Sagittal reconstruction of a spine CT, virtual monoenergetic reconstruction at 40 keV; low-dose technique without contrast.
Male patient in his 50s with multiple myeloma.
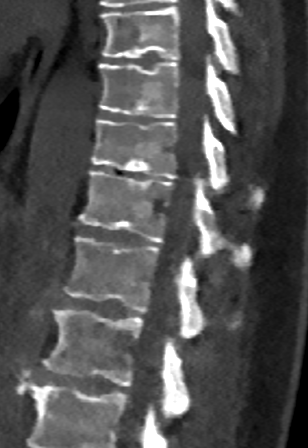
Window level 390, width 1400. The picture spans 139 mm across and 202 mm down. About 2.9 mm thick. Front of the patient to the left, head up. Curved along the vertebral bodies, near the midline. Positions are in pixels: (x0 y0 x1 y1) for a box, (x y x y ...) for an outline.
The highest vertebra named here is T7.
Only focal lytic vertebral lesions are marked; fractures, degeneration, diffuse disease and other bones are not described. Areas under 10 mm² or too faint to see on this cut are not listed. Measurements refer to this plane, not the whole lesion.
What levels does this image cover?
Levels shown: T7 to L2.
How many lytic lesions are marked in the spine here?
Two lytic lesions.
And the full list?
- Lytic lesion, 1.4 x 0.6 cm, at (114 30 138 50).
- Lytic lesion, 0.9 x 0.6 cm, at (152 198 164 217).